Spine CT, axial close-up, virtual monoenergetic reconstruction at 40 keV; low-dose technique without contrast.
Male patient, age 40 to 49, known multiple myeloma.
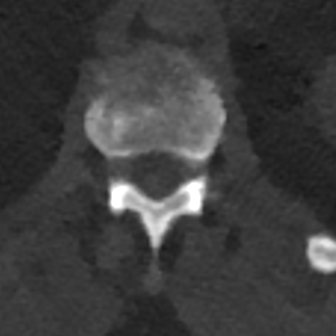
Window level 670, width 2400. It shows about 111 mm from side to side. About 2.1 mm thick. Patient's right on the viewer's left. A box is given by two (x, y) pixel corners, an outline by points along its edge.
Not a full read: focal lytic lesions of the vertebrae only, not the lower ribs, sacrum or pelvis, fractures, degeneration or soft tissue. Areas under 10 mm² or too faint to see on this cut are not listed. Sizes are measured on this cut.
The slice lies in the lumbar spine.
Vertebra: (84, 82)-(225, 248).
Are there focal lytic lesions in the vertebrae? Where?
No lytic lesion was outlined on this cut.